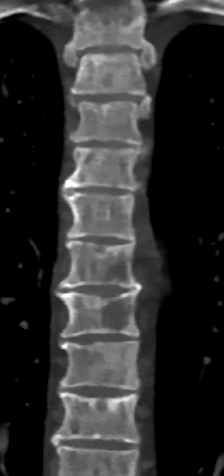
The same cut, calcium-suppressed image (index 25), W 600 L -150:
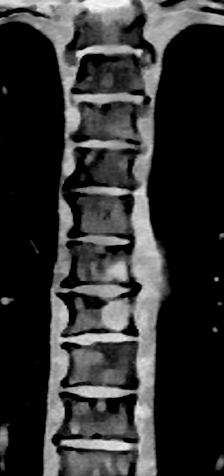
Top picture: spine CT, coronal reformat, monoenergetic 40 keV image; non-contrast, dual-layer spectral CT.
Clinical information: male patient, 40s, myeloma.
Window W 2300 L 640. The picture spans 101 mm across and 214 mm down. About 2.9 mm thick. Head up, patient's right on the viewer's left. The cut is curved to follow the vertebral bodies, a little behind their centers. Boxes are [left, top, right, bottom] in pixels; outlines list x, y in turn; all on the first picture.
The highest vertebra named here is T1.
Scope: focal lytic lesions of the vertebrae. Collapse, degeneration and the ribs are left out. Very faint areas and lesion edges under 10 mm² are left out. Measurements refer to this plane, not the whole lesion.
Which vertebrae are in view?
Vertebrae in view: T1 to T10.
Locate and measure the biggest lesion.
16 mm focal osteolytic lesion, at [96, 301, 127, 329].
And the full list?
10 mm focal osteolytic lesion, at [111, 205, 127, 224].
10 mm focal osteolytic lesion, at [111, 261, 127, 282].
16 mm focal osteolytic lesion, at [96, 301, 127, 329].
6 mm focal osteolytic lesion, at [70, 420, 79, 433].